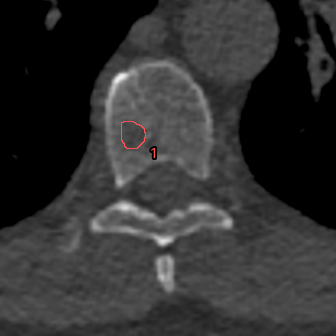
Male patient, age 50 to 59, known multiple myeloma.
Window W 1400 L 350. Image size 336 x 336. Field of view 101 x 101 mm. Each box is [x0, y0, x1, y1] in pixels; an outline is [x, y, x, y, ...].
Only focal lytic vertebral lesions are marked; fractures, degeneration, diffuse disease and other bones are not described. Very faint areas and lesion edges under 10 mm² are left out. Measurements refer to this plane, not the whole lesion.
Spine CT, axial close-up, conventional reconstruction; non-contrast, dual-layer spectral CT.
Region: thoracic spine.
The vertebra's cross-section is at [60, 60, 231, 251].
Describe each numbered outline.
1. 8 x 7 mm osteolytic lesion, at [122, 122, 144, 147].